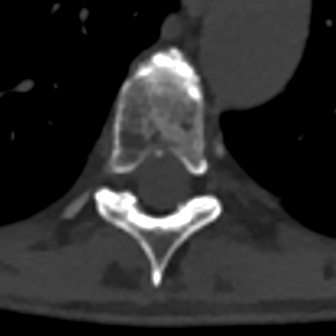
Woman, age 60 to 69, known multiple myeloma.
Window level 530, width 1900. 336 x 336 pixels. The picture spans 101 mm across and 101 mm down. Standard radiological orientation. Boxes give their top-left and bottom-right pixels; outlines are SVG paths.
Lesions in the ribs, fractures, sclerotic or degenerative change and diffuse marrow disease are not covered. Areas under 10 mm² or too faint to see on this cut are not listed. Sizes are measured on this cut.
Axial CT slice, enlarged on the vertebra, virtual monoenergetic reconstruction at 40 keV; low-dose, no contrast.
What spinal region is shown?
The slice lies in the thoracic spine.
The vertebra's cross-section is at x1=96 y1=50 x2=219 y2=285.
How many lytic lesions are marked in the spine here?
One focal lytic lesion.
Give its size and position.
0.8 x 0.6 cm focal lytic lesion, at x1=122 y1=131 x2=147 y2=150.